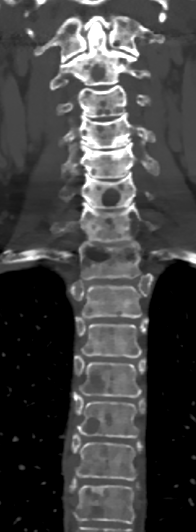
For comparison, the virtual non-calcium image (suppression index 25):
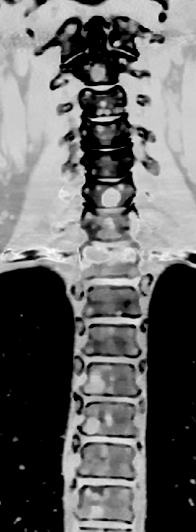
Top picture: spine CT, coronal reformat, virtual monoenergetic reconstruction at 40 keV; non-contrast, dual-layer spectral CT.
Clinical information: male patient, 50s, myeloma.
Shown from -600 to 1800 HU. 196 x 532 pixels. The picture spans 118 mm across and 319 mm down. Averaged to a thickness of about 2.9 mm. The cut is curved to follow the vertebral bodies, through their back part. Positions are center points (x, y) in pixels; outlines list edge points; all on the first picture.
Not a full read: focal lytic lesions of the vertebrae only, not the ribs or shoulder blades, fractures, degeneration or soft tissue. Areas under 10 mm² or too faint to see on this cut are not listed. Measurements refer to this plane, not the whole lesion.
Levels shown: C1 to T8.
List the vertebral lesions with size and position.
- Focal osteolytic lesion, 11 x 10 mm, at center (96, 72).
- Focal osteolytic lesion, 8 x 2 mm, at center (103, 111).
- Focal osteolytic lesion, 5 x 3 mm, at center (99, 129).
- Focal osteolytic lesion, 12 x 10 mm, at center (110, 197).
- Focal osteolytic lesion, 4 x 3 mm, at center (108, 221).
- Focal osteolytic lesion, 14 x 8 mm, at center (135, 222).
- Focal osteolytic lesion, 18 x 12 mm, outline (87, 247) (95, 247) (97, 250) (102, 250) (105, 253) (109, 254) (109, 257) (99, 262) (91, 260) (89, 262) (89, 266) (83, 268) (82, 261) (85, 258) (85, 249).
- Focal osteolytic lesion, 6 x 4 mm, at center (130, 256).
- Focal osteolytic lesion, 6 x 4 mm, at center (88, 349).
- Focal osteolytic lesion, 4 x 3 mm, at center (134, 350).
- Focal osteolytic lesion, 14 x 11 mm, at center (94, 382).
- Focal osteolytic lesion, 11 x 9 mm, at center (91, 425).
- Focal osteolytic lesion, 7 x 3 mm, at center (107, 419).
- Focal osteolytic lesion, 6 x 4 mm, at center (85, 470).
- Focal osteolytic lesion, 9 x 4 mm, at center (91, 494).
- Focal osteolytic lesion, 11 x 8 mm, at center (96, 512).